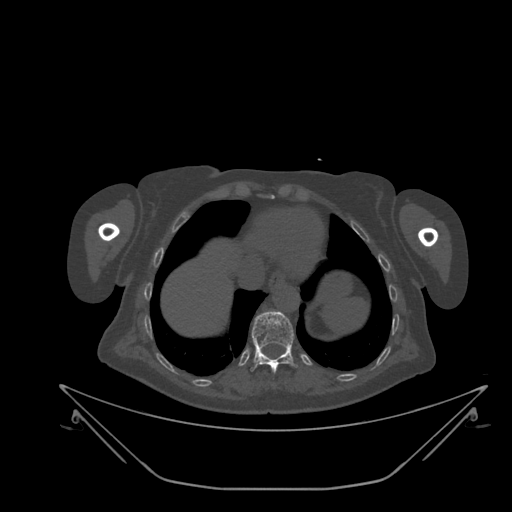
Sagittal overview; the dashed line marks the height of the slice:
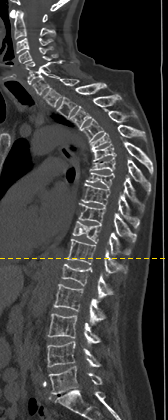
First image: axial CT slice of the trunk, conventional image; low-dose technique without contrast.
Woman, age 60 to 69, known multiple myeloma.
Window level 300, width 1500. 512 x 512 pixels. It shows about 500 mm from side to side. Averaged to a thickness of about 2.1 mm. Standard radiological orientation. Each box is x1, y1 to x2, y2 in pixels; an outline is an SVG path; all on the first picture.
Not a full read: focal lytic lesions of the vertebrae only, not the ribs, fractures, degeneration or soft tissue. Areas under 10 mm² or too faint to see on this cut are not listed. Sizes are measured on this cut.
The slice passes through T12.
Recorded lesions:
Lytic lesion, 1.5 x 0.6 cm, seen as 4 separate areas, of which the first was measured, x1=257 y1=331 x2=266 y2=343, x1=261 y1=325 x2=266 y2=328, x1=281 y1=333 x2=286 y2=336 and x1=280 y1=328 x2=284 y2=330.